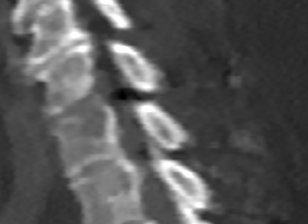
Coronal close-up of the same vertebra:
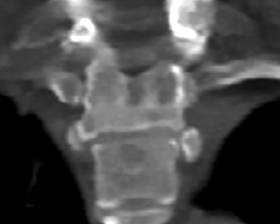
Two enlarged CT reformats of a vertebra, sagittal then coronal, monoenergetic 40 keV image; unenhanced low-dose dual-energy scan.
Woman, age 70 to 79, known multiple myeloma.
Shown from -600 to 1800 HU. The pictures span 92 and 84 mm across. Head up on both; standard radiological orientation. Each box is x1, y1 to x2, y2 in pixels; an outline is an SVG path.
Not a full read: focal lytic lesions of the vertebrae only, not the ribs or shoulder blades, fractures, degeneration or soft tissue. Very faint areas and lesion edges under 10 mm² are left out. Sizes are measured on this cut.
The pictures show the cervical and thoracic spine.
Centered on T1. Also in view: C5, C6, C7, T2 and T3.
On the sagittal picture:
No lytic lesion is recorded on this cut.
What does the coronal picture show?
No lytic lesion is recorded on this cut.